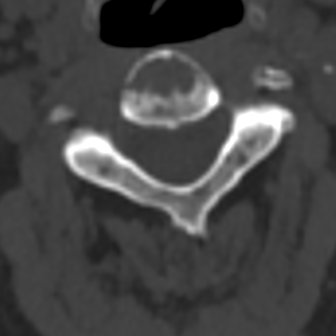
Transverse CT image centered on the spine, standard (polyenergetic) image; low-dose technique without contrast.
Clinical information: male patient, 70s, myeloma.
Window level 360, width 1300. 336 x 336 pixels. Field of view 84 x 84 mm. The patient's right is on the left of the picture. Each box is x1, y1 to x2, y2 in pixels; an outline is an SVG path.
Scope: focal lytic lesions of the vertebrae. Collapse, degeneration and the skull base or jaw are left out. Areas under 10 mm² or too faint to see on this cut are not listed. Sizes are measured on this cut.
The slice lies in the cervical spine.
The vertebra's cross-section is at x1=51 y1=47 x2=295 y2=236.
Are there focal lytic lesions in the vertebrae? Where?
16 x 9 mm osteolytic lesion, at x1=132 y1=59 x2=194 y2=95; mean about 60 HU.
In all, one osteolytic lesion on this image.